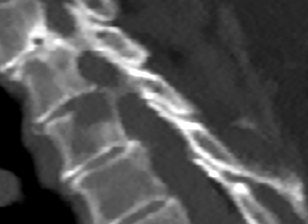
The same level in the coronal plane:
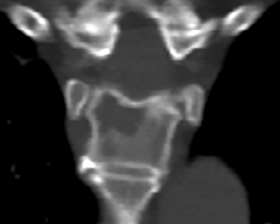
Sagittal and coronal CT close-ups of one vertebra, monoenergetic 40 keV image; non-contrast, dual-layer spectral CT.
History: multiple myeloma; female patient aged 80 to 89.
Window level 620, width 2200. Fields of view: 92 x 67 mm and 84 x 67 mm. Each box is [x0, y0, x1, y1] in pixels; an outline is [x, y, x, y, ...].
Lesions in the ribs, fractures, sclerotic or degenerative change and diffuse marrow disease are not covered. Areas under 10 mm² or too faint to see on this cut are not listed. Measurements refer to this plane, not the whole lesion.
Thoracic spine.
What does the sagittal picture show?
Focal osteolytic lesion, 2.1 x 1.3 cm, outline [82, 93, 104, 93, 108, 117, 83, 128, 81, 133, 89, 138, 95, 149, 74, 156, 74, 129, 80, 127, 75, 123, 78, 112, 66, 109, 66, 103, 78, 99].
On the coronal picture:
Focal osteolytic lesion, 1.5 x 1.2 cm, seen as 2 separate areas, of which the first was measured, [95, 94, 141, 137] and [101, 138, 117, 155].